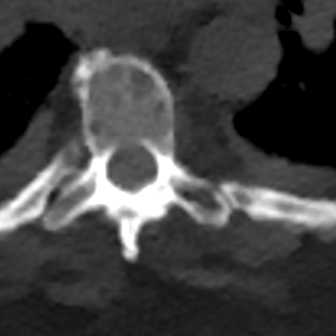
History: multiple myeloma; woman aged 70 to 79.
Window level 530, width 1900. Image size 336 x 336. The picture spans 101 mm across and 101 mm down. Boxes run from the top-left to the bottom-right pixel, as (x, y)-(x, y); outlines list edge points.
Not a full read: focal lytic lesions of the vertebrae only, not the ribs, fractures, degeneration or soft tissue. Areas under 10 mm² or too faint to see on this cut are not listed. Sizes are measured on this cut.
Axial CT of the spine, zoomed in, virtual monoenergetic reconstruction at 40 keV; non-contrast, dual-layer spectral CT.
The slice lies in the thoracic spine.
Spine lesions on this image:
- 0.9 x 0.7 cm lytic lesion, at (131, 71)-(153, 99).